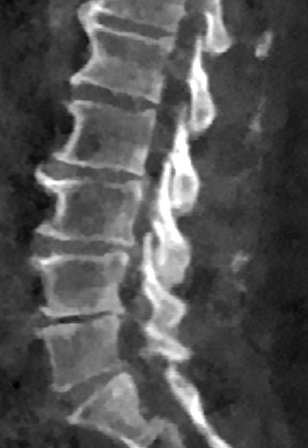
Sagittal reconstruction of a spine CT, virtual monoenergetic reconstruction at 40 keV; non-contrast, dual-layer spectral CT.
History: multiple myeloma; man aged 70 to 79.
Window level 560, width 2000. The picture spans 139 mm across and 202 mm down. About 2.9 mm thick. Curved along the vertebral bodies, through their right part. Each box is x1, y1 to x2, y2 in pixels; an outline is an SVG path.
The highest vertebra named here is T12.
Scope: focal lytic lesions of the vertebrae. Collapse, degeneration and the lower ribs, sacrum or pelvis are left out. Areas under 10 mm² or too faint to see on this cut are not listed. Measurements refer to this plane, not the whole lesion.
Levels shown: T12 to L5.
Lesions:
- Focal lytic lesion, 1.5 x 1.0 cm, at x1=76 y1=134 x2=100 y2=159.